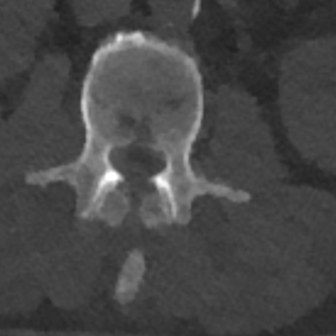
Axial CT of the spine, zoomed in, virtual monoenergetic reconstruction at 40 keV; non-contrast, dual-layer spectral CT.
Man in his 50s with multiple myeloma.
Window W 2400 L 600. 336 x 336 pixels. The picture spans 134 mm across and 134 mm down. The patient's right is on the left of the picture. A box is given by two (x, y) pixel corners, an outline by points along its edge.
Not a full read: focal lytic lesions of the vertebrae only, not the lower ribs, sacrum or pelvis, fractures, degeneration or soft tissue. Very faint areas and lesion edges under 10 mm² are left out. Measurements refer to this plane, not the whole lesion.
Region: lumbar spine.
Levels in the slice: L2 and L3.
Vertebra: (27, 32)-(248, 223).
Findings:
[{"label": "lytic lesion", "size": "9 x 5 mm", "location": "(167, 93)-(185, 108)"}]